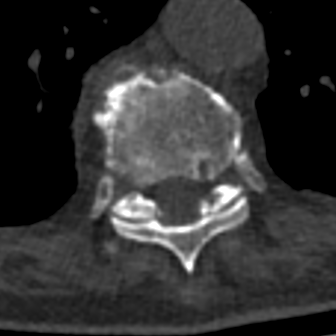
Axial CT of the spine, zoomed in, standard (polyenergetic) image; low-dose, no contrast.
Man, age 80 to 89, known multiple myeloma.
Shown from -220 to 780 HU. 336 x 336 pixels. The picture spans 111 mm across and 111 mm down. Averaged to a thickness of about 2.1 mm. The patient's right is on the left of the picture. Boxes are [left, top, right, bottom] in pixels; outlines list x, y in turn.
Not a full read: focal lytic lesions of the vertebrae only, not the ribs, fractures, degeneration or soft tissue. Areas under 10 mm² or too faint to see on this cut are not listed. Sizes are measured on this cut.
Region: thoracic spine.
The vertebra's cross-section is at [96, 70, 245, 270].
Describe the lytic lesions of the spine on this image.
[{"label": "focal lytic lesion", "size": "4 mm", "location": "[199, 162, 207, 174]"}]